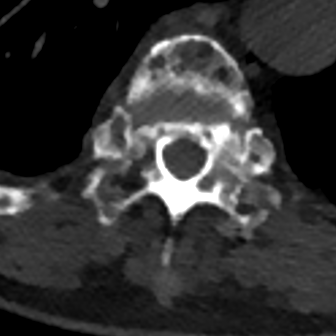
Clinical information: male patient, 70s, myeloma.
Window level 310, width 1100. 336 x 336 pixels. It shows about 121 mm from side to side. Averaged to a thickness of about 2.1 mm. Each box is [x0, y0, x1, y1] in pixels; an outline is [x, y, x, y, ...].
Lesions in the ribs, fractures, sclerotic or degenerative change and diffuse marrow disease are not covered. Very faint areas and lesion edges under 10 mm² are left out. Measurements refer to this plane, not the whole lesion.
Axial CT slice, enlarged on the vertebra, 40 keV virtual monoenergetic image; low-dose, no contrast.
Region: thoracic spine.
Levels in the slice: T9 and T10.
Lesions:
Focal lytic lesion, 15 mm, in 3 parts (size of the first), [178, 41, 213, 71], [149, 55, 164, 69] and [214, 67, 228, 81]. Focal lytic lesion, 18 mm, outline [149, 145, 153, 148, 153, 158, 139, 168, 142, 183, 136, 189, 126, 188, 124, 178, 142, 160].
In all, two focal lytic lesions on this image. The largest measures 18 mm.